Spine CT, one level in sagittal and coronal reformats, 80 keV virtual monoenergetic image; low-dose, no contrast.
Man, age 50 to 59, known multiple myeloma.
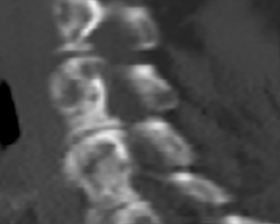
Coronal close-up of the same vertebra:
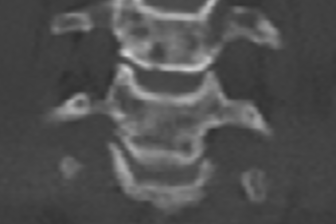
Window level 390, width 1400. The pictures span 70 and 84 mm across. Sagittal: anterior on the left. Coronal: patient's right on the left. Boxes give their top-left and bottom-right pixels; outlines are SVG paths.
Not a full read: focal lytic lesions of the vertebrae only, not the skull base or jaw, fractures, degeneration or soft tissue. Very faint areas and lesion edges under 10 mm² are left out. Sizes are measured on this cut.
Region: cervical spine.
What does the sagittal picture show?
Focal lytic lesion, 5 x 4 mm, at x1=62 y1=84 x2=79 y2=102.
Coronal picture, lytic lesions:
Focal lytic lesion, partly visible, at x1=207 y1=0 x2=229 y2=43. 9 x 5 mm focal lytic lesion, at x1=115 y1=89 x2=144 y2=115.
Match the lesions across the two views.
Sagittal x1=62 y1=84 x2=79 y2=102 matches coronal x1=115 y1=89 x2=144 y2=115; AP 4 mm, transverse 7 mm, craniocaudal 7 mm.